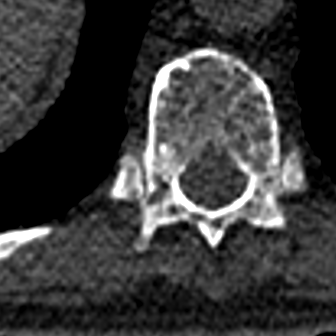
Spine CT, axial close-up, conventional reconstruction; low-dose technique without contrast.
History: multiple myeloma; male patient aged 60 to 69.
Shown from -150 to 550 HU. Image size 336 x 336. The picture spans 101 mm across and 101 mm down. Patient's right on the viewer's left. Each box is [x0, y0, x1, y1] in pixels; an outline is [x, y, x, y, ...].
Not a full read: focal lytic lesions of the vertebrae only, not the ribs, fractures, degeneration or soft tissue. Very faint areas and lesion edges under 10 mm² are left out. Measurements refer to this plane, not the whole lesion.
Region: thoracic spine.
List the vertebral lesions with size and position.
| Label | Size on this cut | Position |
|---|---|---|
| focal osteolytic lesion | 8 mm | [150, 180, 167, 202] |